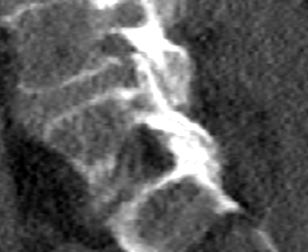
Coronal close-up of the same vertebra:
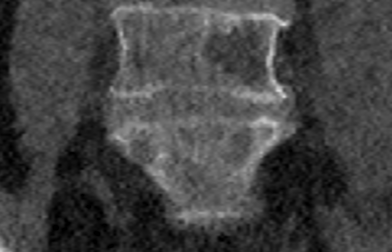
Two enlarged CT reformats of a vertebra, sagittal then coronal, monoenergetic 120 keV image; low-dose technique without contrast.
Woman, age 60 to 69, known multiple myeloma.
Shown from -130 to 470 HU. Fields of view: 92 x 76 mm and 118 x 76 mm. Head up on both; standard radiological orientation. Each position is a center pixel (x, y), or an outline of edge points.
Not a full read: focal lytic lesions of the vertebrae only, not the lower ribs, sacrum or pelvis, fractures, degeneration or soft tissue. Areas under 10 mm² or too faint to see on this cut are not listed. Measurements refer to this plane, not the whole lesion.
The pictures show the lumbar spine.
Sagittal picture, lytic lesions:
Focal osteolytic lesion, 0.4 x 0.4 cm, at center (61, 52). Focal osteolytic lesion, 0.8 x 0.5 cm, at center (65, 137). 0.6 x 0.3 cm focal osteolytic lesion, at center (107, 117).
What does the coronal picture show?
Focal osteolytic lesion, 0.8 x 0.4 cm, at center (138, 55). Focal osteolytic lesion, 2.0 x 1.7 cm, at center (234, 51). Focal osteolytic lesion, 0.6 x 0.5 cm, at center (142, 146). Focal osteolytic lesion, 0.9 x 0.6 cm, at center (241, 142).
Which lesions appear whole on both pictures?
The lesion at center (61, 52) (sagittal) is the one at center (138, 55) (coronal): 4 mm front to back, 4 mm side to side, 7 mm tall.
Sagittal center (65, 137) matches coronal center (142, 146); AP 7 mm, transverse 6 mm, craniocaudal 6 mm.